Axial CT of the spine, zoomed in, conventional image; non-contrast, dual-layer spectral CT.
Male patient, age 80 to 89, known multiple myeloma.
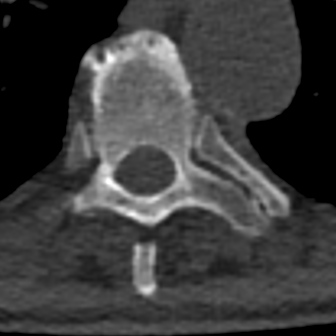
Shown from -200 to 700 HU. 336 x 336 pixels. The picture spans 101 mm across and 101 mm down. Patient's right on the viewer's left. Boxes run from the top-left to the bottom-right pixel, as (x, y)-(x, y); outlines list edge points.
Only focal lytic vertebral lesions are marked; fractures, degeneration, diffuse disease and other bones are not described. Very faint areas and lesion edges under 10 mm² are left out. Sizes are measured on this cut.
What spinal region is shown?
The slice lies in the thoracic spine.
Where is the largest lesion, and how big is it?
No lytic lesion is recorded on this cut.